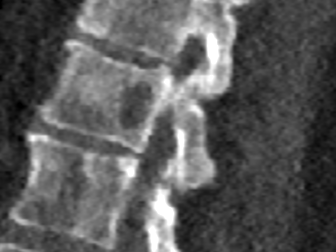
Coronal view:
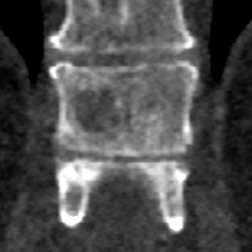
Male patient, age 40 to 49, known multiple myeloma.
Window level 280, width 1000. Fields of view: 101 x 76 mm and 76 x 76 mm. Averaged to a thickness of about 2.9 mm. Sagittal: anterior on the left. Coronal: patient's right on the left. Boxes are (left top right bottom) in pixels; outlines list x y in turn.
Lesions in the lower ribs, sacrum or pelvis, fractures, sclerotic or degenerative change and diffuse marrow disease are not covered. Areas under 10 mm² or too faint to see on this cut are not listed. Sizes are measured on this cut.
Two enlarged CT reformats of a vertebra, sagittal then coronal, conventional image; low-dose technique without contrast.
Thoracic and lumbar spine.
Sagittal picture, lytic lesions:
15 mm focal osteolytic lesion, at (121 82 150 128). 12 mm focal osteolytic lesion, at (58 161 82 199).
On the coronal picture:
Focal osteolytic lesion, partly shown, at (101 0 117 9). Focal osteolytic lesion, 16 mm, at (72 89 119 133).
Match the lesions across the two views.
The lesion at (121 82 150 128) (sagittal) is the one at (72 89 119 133) (coronal): 9 mm front to back, 14 mm side to side, 14 mm tall.